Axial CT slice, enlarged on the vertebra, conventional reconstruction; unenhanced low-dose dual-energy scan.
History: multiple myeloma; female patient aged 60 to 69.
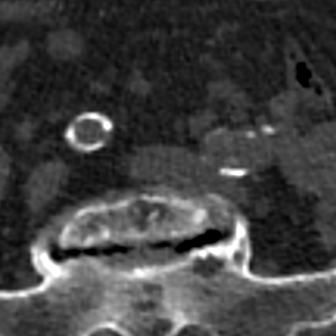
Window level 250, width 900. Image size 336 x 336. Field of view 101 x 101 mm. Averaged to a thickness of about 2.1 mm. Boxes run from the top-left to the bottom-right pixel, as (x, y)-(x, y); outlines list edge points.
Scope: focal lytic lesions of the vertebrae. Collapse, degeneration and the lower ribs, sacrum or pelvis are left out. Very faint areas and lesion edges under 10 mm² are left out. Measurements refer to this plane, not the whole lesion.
Region: lumbar spine.
The vertebra's cross-section is at (62, 194)-(205, 249).
Recorded lesions:
10 x 7 mm lytic lesion, outline (141, 200) (159, 203) (166, 211) (162, 213) (153, 209) (145, 218) (145, 226) (138, 227) (134, 223) (134, 217) (139, 211) (137, 204).
Total: one lytic lesion.